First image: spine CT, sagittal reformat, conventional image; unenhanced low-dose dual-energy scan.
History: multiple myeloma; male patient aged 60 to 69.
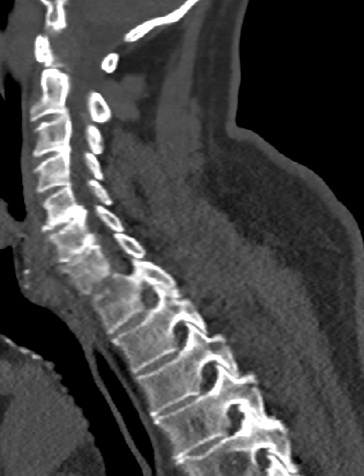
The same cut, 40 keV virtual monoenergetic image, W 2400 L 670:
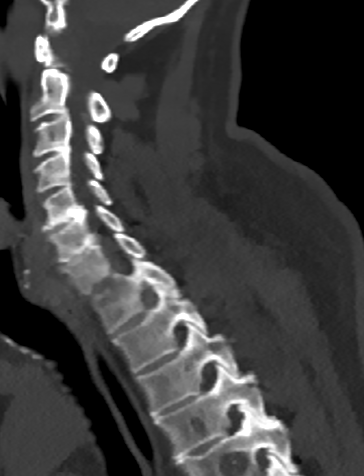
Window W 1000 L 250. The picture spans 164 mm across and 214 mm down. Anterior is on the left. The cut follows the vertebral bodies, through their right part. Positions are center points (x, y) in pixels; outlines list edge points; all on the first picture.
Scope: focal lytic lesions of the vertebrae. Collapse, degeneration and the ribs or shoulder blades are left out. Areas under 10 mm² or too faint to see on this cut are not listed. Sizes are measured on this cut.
Levels shown: C1 to T6.
Lesions:
10 x 6 mm osteolytic lesion, seen as 2 separate areas, of which the first was measured, center (198, 426) and center (184, 428). Partly visible osteolytic lesion, at center (207, 467). Partly visible osteolytic lesion, at center (234, 463).
Summary: three osteolytic lesions.